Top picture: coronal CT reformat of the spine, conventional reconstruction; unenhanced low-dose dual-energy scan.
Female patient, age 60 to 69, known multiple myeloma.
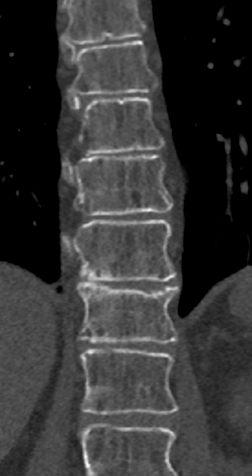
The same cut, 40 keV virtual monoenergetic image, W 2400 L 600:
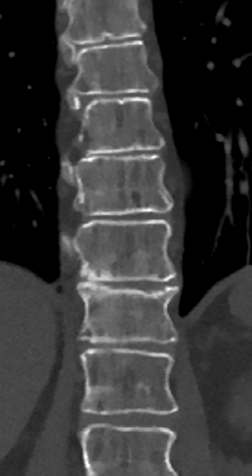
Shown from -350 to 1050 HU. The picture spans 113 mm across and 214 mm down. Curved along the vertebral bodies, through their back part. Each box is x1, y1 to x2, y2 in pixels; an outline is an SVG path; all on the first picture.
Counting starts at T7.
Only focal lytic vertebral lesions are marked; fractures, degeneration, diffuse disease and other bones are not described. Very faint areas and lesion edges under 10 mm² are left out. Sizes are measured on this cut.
Levels shown: T7 to L2.
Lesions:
| Finding | Size | Location |
|---|---|---|
| lytic lesion | 5 x 4 mm | x1=79 y1=78 x2=87 y2=87 |
| lytic lesion | 8 x 4 mm | x1=83 y1=131 x2=91 y2=147 |
| lytic lesion | 7 x 4 mm | x1=132 y1=192 x2=140 y2=206 |
| lytic lesion | 8 x 4 mm | x1=90 y1=366 x2=98 y2=383 |
| lytic lesion | 7 x 3 mm | x1=92 y1=448 x2=101 y2=460 |